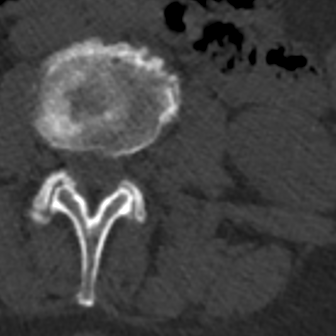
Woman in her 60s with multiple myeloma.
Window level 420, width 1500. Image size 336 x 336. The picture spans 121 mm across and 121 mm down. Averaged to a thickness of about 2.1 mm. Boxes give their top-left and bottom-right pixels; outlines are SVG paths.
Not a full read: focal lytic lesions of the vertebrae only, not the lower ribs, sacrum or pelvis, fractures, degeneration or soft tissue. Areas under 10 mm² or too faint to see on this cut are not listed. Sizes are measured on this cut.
Axial CT of the spine, zoomed in, standard (polyenergetic) image; low-dose, no contrast.
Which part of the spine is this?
The slice lies in the lumbar spine.
The vertebra's cross-section is at x1=35 y1=39 x2=180 y2=306.
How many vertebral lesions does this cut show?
No lytic lesion was outlined on this cut.